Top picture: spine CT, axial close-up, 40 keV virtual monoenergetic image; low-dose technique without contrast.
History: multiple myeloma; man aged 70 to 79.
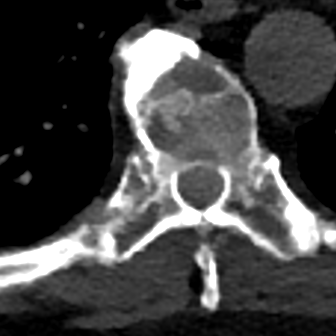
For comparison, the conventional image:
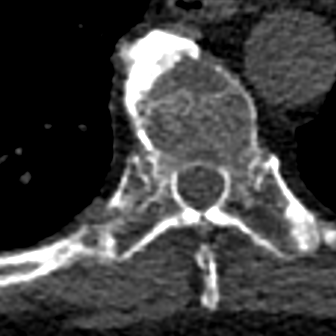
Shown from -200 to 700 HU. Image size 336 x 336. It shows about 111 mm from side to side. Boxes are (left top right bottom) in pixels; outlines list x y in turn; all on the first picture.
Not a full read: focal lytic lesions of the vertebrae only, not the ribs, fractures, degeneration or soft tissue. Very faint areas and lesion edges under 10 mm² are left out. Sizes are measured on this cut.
Region: thoracic spine.
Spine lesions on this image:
14 mm focal lytic lesion, at (148 112 179 150). 23 mm focal lytic lesion, at (154 57 222 96).
Summary: two focal lytic lesions. The largest measures 23 mm.